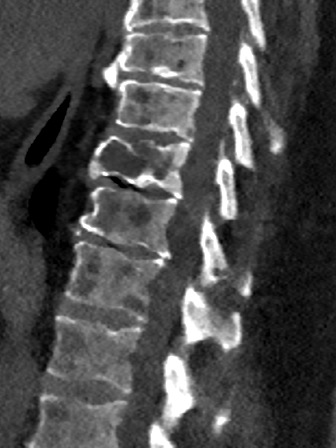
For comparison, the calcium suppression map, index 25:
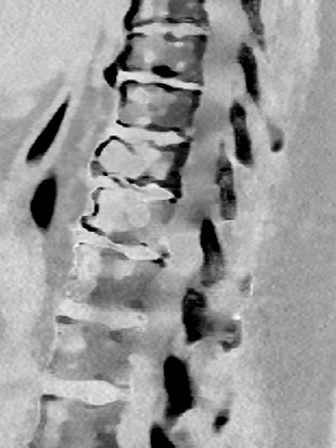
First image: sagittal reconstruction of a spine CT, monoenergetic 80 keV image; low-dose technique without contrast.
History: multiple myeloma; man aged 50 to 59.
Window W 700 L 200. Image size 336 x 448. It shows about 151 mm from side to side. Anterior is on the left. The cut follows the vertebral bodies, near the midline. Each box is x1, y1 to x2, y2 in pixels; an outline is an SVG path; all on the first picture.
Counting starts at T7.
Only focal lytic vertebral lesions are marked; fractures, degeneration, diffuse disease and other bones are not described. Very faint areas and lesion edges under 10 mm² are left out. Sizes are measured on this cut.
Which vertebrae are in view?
Levels shown: T7 to L2.
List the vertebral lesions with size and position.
- Focal osteolytic lesion, partly visible, at x1=140 y1=0 x2=152 y2=17.
- Focal osteolytic lesion, 5 x 4 mm, at x1=144 y1=50 x2=153 y2=61.
- Focal osteolytic lesion, 8 x 6 mm, at x1=131 y1=88 x2=148 y2=102.
- Focal osteolytic lesion, 6 x 4 mm, at x1=138 y1=117 x2=150 y2=125.
- Focal osteolytic lesion, 32 x 16 mm, outline M113 141L122 144L129 153L135 156L137 153L134 144H145L160 152V158L154 161L157 166L166 162L169 167L160 179L157 178L152 167H144L134 176H127L119 171H110L103 166L99 157L107 145Z.
- Focal osteolytic lesion, 11 x 9 mm, at x1=129 y1=204 x2=150 y2=227.
- Focal osteolytic lesion, 8 x 5 mm, at x1=88 y1=256 x2=98 y2=273.
- Focal osteolytic lesion, 6 x 5 mm, at x1=120 y1=264 x2=132 y2=275.
- Focal osteolytic lesion, 11 x 7 mm, at x1=61 y1=336 x2=85 y2=351.
- Focal osteolytic lesion, 10 x 9 mm, at x1=47 y1=403 x2=67 y2=422.